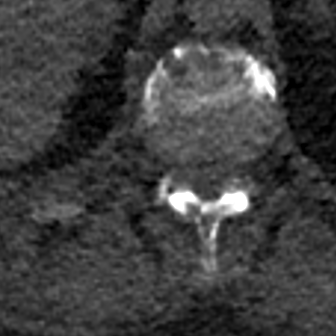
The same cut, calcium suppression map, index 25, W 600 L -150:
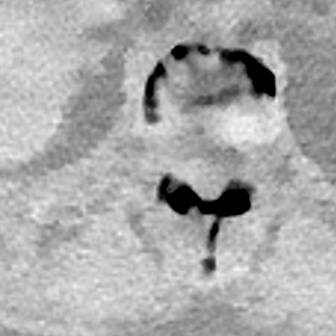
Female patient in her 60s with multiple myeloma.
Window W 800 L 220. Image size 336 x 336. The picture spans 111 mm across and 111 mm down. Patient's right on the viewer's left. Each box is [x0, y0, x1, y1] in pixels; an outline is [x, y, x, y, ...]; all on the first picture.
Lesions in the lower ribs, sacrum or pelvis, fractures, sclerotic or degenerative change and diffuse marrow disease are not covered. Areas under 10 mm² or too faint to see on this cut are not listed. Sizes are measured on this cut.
First image: axial CT slice, enlarged on the vertebra, conventional image; unenhanced low-dose dual-energy scan.
Thoracic and lumbar spine.
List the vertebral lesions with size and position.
| Finding | Size | Location |
|---|---|---|
| osteolytic lesion | 8 mm | seen as 2 separate areas, of which the first was measured, [167, 61, 188, 79] and [198, 52, 218, 68] |